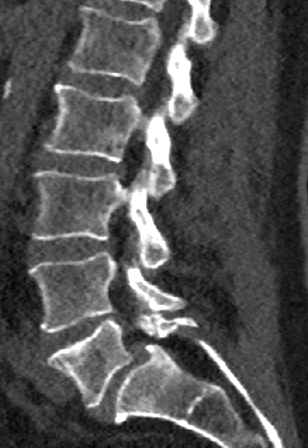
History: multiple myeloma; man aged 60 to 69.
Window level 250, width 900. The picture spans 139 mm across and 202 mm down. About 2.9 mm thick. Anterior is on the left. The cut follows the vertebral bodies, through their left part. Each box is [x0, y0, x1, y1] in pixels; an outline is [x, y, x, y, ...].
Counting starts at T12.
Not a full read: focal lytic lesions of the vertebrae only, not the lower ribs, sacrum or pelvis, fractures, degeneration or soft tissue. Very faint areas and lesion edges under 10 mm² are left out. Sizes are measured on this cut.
Sagittal reconstruction of a spine CT, standard (polyenergetic) image; non-contrast, dual-layer spectral CT.
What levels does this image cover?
Levels shown: T12 to L5.
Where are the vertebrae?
T12: [121, 0, 216, 44]; L1: [68, 8, 196, 122]; L2: [43, 84, 175, 197]; L3: [32, 171, 168, 268]; L4: [30, 252, 183, 331]; L5: [48, 317, 146, 407]
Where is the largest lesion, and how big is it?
- 8 mm focal osteolytic lesion, at [83, 184, 98, 195].